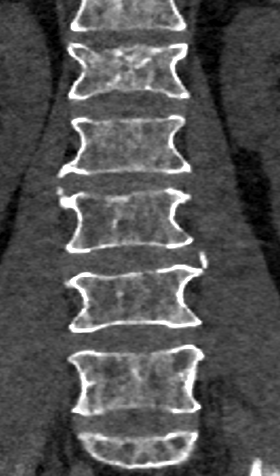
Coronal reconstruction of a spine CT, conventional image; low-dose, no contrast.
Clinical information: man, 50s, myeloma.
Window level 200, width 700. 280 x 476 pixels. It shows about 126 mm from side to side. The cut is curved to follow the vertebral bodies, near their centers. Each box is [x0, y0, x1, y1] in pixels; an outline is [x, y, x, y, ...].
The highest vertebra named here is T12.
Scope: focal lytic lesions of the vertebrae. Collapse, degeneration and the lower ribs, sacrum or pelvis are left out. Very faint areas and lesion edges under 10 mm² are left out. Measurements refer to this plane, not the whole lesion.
Levels shown: T12 to L5.
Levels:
T12: [71, 0, 184, 31]; L1: [67, 44, 188, 99]; L2: [59, 115, 189, 175]; L3: [59, 188, 191, 251]; L4: [67, 258, 205, 331]; L5: [69, 344, 203, 414]
Spine lesions on this image:
Focal osteolytic lesion, 7 mm, in 2 parts (size of the first), [80, 11, 89, 26] and [95, 3, 110, 14]. Focal osteolytic lesion, 13 mm, at [78, 75, 104, 92]; about 70 HU inside. Focal osteolytic lesion, 7 mm, at [155, 69, 169, 81]. 18 mm focal osteolytic lesion, in 3 parts (size of the first), outline [93, 143, 106, 148, 106, 155, 118, 155, 118, 157, 108, 157, 106, 160, 100, 161, 98, 164, 100, 168, 89, 167, 88, 164, 80, 165, 80, 157, 82, 157, 85, 162, 92, 157, 92, 155, 88, 153, 87, 148], [105, 127, 133, 147] and [80, 123, 93, 135]; about 80 HU inside. Focal osteolytic lesion, 22 mm, in 2 parts (size of the first), [80, 198, 112, 246] and outline [151, 209, 153, 214, 158, 215, 155, 223, 159, 224, 167, 235, 164, 243, 160, 239, 143, 240, 143, 237, 137, 231, 131, 231, 129, 233, 130, 236, 121, 236, 122, 233, 118, 221, 133, 220, 136, 215, 139, 217, 148, 217]; about 60 HU inside. 19 mm focal osteolytic lesion, in 2 parts (size of the first), [121, 281, 161, 309] and [89, 281, 117, 313]; about 60 HU inside. Focal osteolytic lesion, 22 mm, in 2 parts (size of the first), outline [108, 357, 113, 357, 116, 360, 121, 361, 125, 366, 126, 371, 115, 377, 117, 388, 112, 390, 114, 396, 110, 398, 107, 404, 104, 404, 103, 400, 106, 398, 103, 395, 103, 390, 107, 378, 95, 369, 104, 364] and [88, 389, 95, 402]; about 60 HU inside. Focal osteolytic lesion, 16 mm, in 2 parts (size of the first), outline [152, 370, 155, 371, 155, 374, 159, 377, 159, 382, 163, 385, 164, 401, 158, 405, 144, 402, 146, 400, 152, 401, 153, 398, 158, 395, 156, 392, 152, 392, 147, 388, 146, 382] and [171, 351, 189, 371]; about 60 HU inside.
Total: eight focal osteolytic lesions.